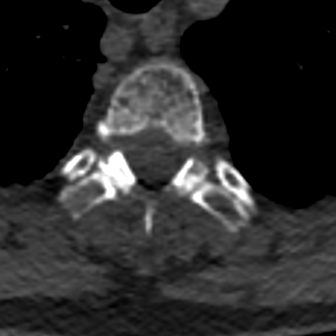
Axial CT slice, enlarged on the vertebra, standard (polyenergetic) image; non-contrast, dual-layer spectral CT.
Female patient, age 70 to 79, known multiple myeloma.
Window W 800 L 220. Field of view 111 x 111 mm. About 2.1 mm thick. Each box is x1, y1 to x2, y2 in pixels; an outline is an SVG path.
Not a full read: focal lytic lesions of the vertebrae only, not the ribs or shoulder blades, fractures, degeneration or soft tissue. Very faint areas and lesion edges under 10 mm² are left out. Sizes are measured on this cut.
The slice lies in the thoracic spine.
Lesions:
Focal lytic lesion, 0.9 x 0.4 cm, at x1=158 y1=71 x2=180 y2=87.
In all, one focal lytic lesion on this image.